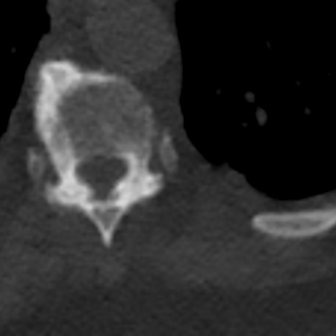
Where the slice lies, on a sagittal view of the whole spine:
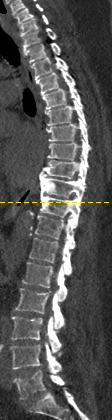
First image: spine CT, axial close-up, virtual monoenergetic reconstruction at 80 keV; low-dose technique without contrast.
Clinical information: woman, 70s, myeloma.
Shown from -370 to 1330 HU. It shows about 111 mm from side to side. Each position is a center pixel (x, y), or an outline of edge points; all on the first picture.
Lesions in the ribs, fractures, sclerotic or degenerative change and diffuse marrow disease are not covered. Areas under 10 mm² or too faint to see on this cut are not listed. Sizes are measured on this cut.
The slice cuts parts of T9 and T10.
Spine lesions on this image:
8 x 4 mm focal lytic lesion, at center (133, 121).